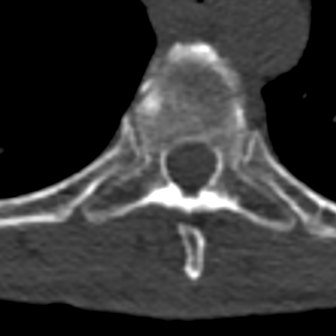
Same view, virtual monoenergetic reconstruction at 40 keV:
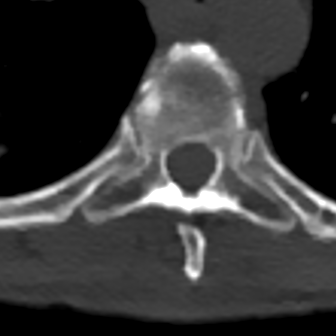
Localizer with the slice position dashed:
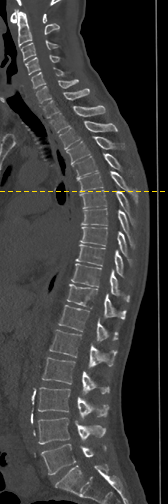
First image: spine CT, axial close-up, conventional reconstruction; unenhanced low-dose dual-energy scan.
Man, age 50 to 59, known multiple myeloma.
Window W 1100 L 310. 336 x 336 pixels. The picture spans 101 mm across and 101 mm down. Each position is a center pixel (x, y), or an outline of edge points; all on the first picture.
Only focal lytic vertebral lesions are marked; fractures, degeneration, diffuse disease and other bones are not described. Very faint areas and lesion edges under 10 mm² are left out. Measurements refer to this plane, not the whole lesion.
The slice cuts parts of T5 and T6.
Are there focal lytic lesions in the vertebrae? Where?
No lytic lesion was outlined on this cut.